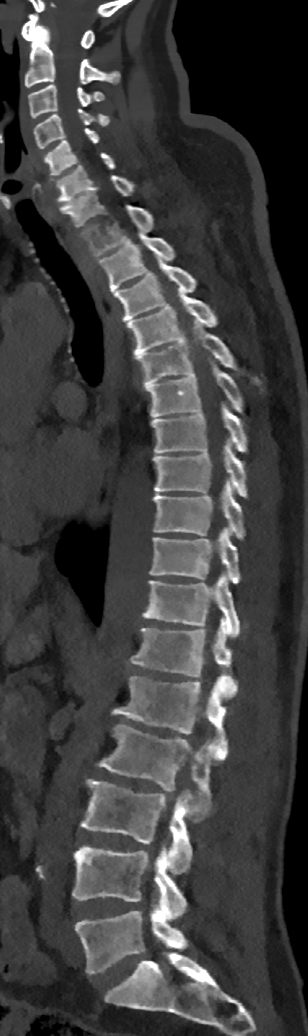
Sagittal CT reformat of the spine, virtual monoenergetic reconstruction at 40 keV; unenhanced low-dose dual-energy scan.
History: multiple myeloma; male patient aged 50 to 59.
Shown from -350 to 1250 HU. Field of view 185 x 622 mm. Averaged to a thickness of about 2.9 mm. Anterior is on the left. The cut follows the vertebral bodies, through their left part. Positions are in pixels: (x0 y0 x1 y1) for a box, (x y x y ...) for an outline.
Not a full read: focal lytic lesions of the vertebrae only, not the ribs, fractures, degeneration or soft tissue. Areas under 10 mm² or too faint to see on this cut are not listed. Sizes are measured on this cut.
The image shows C1 to L5.
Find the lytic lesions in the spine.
| Label | Size on this cut | Position |
|---|---|---|
| lytic lesion | 5 by 3 mm | (40 134 45 141) |
| lytic lesion | 12 by 8 mm | in 2 parts (size of the first), (98 216 112 235) and (90 232 104 247) |
| lytic lesion | 5 by 3 mm | (173 350 178 357) |
| lytic lesion | 6 by 3 mm | (116 800 125 804) |
| lytic lesion | 7 by 4 mm | (123 876 129 885) |